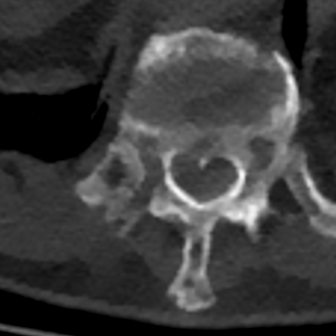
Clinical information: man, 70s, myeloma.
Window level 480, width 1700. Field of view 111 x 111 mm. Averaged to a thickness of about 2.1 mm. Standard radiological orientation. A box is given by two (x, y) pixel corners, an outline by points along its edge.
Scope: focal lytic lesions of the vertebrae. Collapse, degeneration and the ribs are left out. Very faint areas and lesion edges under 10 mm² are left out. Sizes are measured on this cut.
Transverse CT image centered on the spine, virtual monoenergetic reconstruction at 40 keV; non-contrast, dual-layer spectral CT.
Region: thoracic spine.
The vertebra's cross-section is at (109, 54)-(300, 310).
Lesions:
Lytic lesion, 11 x 8 mm, outline (255, 137) (270, 140) (273, 144) (269, 151) (271, 160) (264, 168) (260, 167) (257, 156) (248, 146).